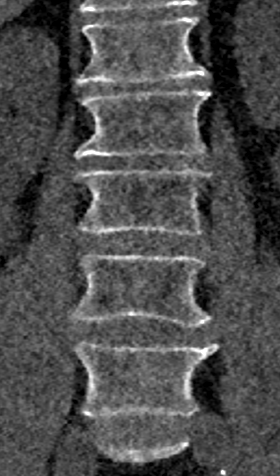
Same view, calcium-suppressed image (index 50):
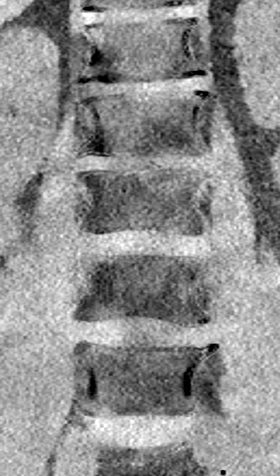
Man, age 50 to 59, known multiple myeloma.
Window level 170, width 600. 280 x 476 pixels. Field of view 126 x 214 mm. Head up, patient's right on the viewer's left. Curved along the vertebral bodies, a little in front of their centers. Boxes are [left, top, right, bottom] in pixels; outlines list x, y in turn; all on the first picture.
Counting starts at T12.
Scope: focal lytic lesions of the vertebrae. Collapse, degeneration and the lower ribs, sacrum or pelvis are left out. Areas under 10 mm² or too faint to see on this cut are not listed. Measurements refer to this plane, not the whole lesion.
Top picture: coronal reconstruction of a spine CT, conventional image; low-dose technique without contrast.
Vertebrae in view: T12 to L5.
Vertebrae:
T12: [80, 0, 196, 11]; L1: [76, 18, 207, 82]; L2: [75, 90, 209, 157]; L3: [78, 170, 209, 234]; L4: [73, 255, 209, 326]; L5: [76, 343, 218, 414]
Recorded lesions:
No focal lytic lesion is marked on this image.